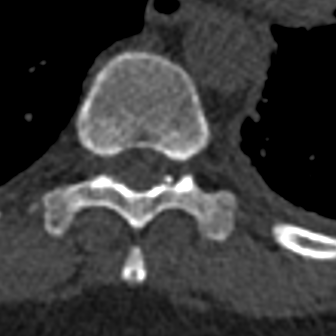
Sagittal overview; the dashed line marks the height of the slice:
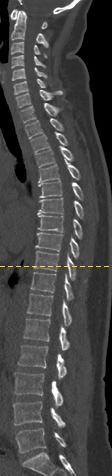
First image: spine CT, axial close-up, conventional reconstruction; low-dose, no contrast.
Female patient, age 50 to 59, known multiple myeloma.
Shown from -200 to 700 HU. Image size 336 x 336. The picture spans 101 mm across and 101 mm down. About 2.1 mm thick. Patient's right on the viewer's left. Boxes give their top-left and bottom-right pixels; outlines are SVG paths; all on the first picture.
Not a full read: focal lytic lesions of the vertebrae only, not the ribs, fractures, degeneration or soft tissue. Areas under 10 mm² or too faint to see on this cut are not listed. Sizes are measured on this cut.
Levels in the slice: T9 and T10.
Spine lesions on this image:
No lytic lesion was outlined on this cut.